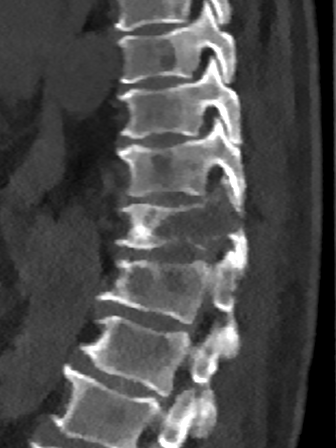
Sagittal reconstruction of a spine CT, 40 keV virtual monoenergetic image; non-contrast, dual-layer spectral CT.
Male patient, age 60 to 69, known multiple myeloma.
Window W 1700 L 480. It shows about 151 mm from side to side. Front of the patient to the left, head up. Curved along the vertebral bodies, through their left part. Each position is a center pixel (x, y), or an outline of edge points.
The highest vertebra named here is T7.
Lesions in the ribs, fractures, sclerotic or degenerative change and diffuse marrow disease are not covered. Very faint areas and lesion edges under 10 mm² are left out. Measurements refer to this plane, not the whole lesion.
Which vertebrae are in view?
Levels shown: T7 to L2.
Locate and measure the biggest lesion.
24 x 15 mm focal osteolytic lesion, outline (193, 209) (200, 209) (204, 212) (204, 218) (200, 222) (204, 231) (204, 242) (194, 242) (187, 235) (181, 240) (173, 233) (166, 237) (156, 233) (158, 227) (171, 221) (169, 216).
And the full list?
10 x 7 mm focal osteolytic lesion, at center (167, 61).
5 x 3 mm focal osteolytic lesion, at center (147, 116).
15 x 9 mm focal osteolytic lesion, outline (156, 155) (170, 159) (170, 169) (166, 173) (169, 176) (167, 178) (169, 182) (167, 186) (162, 186) (153, 179) (156, 172) (153, 168) (151, 158).
24 x 15 mm focal osteolytic lesion, outline (193, 209) (200, 209) (204, 212) (204, 218) (200, 222) (204, 231) (204, 242) (194, 242) (187, 235) (181, 240) (173, 233) (166, 237) (156, 233) (158, 227) (171, 221) (169, 216).
14 x 12 mm focal osteolytic lesion, outline (134, 267) (141, 269) (148, 268) (150, 271) (152, 282) (146, 291) (146, 295) (132, 293) (125, 285) (127, 282) (127, 275) (128, 273) (133, 272).
12 x 9 mm focal osteolytic lesion, outline (107, 405) (112, 407) (124, 406) (122, 409) (125, 411) (125, 416) (121, 423) (105, 423) (107, 419) (105, 413) (111, 410).